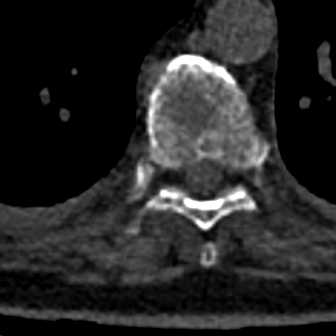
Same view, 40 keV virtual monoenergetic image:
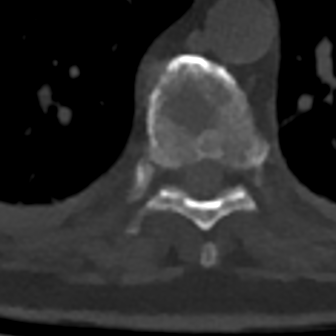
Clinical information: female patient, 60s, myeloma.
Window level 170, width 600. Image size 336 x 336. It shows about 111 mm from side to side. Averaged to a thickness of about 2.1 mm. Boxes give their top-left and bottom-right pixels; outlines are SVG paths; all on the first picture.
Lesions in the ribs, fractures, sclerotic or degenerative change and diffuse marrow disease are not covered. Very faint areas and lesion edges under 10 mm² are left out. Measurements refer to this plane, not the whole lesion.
Top picture: spine CT, axial close-up, standard (polyenergetic) image; unenhanced low-dose dual-energy scan.
Region: thoracic spine.
The slice cuts parts of T7 and T8.
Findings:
- Focal osteolytic lesion, 1.8 x 1.4 cm, at x1=163 y1=81 x2=214 y2=134.